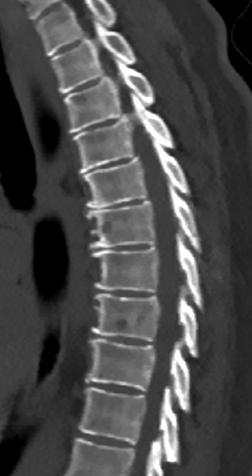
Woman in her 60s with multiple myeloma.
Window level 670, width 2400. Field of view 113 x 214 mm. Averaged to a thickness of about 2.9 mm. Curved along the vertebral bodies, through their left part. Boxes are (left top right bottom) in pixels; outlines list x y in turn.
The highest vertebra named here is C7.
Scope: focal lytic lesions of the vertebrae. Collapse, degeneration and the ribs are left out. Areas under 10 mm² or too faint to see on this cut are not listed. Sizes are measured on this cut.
Sagittal CT reformat of the spine, virtual monoenergetic reconstruction at 40 keV; low-dose technique without contrast.
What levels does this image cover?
Levels shown: C7 to T11.
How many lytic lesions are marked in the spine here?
Two focal osteolytic lesions.
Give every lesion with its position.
0.6 x 0.3 cm focal osteolytic lesion, at (103 222 110 232).
0.5 x 0.4 cm focal osteolytic lesion, at (116 320 125 329).